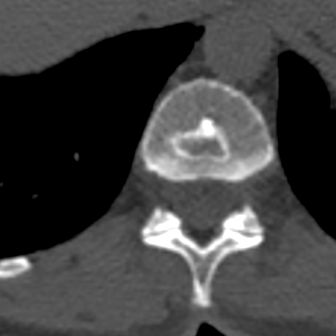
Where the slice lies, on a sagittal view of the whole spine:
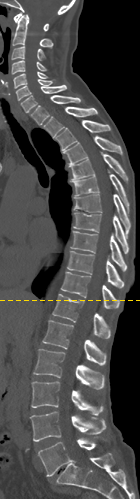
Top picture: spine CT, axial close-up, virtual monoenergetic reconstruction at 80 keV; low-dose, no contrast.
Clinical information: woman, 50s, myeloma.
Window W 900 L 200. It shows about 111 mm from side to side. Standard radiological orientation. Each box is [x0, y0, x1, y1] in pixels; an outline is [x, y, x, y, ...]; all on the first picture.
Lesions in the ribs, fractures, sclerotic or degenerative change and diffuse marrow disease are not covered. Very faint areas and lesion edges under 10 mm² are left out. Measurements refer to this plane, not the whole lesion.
Levels in the slice: T11 and T12.
The vertebra's cross-section is at [140, 79, 275, 240].
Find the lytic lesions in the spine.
No lytic lesion is recorded on this cut.